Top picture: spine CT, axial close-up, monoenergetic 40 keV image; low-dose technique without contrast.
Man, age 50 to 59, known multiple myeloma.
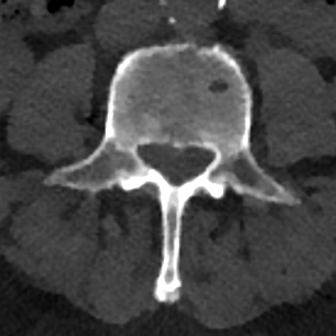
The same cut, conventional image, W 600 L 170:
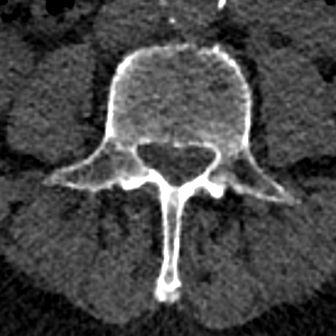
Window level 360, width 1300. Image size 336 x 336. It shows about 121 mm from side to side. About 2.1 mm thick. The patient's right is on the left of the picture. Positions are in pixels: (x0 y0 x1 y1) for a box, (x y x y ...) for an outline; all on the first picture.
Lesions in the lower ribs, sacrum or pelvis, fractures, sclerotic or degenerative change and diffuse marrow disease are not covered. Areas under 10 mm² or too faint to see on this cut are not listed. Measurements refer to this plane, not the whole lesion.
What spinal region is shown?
Lumbar spine.
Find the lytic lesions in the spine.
- Osteolytic lesion, 7 mm, at (209 79 227 92).